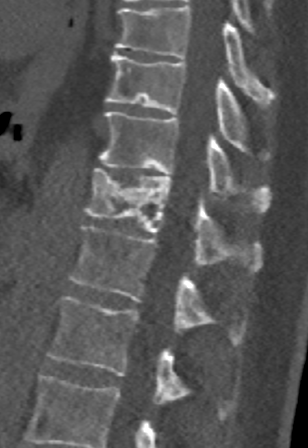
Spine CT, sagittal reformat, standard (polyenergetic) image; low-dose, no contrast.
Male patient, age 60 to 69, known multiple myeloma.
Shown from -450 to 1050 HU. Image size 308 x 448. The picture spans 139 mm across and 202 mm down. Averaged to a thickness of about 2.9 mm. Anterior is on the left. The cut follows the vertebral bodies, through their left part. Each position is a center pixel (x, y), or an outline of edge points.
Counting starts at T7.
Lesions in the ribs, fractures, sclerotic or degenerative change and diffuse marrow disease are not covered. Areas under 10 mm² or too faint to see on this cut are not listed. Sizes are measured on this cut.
The image shows T7 to L2.
Spine lesions on this image:
Focal lytic lesion, 10 x 5 mm, at center (125, 85). Focal lytic lesion, 6 x 3 mm, in 2 parts (size of the first), center (122, 206) and center (150, 209). 9 x 4 mm focal lytic lesion, at center (43, 426).
Summary: three focal lytic lesions.